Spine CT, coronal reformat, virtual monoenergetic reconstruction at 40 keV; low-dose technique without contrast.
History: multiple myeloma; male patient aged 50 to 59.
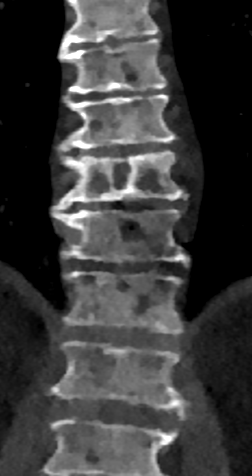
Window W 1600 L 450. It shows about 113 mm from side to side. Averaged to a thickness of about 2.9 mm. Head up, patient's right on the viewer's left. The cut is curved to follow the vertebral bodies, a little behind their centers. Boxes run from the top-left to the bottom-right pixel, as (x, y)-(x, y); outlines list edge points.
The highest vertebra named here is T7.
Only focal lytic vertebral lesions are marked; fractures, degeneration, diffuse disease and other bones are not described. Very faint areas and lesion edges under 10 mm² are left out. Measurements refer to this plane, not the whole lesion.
Levels shown: T7 to L2.
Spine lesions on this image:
[{"label": "focal osteolytic lesion", "size": "9 x 2 mm", "location": "(84, 51)-(104, 56)"},
{"label": "focal osteolytic lesion", "size": "11 x 6 mm", "location": "(121, 62)-(137, 83)"},
{"label": "focal osteolytic lesion", "size": "8 x 6 mm", "location": "(89, 120)-(102, 134)"},
{"label": "focal osteolytic lesion", "size": "15 x 11 mm", "location": "in 3 parts (size of the first), (136, 167)-(163, 193), (114, 162)-(129, 188) and (90, 171)-(109, 193)"},
{"label": "focal osteolytic lesion", "size": "13 x 10 mm", "location": "(119, 220)-(145, 241)"},
{"label": "focal osteolytic lesion", "size": "11 x 6 mm", "location": "(151, 243)-(174, 257)"},
{"label": "focal osteolytic lesion", "size": "6 x 4 mm", "location": "(82, 275)-(93, 284)"},
{"label": "focal osteolytic lesion", "size": "7 x 5 mm", "location": "(116, 280)-(130, 291)"},
{"label": "focal osteolytic lesion", "size": "10 x 7 mm", "location": "(133, 295)-(150, 314)"},
{"label": "focal osteolytic lesion", "size": "5 x 4 mm", "location": "(155, 280)-(165, 288)"},
{"label": "focal osteolytic lesion", "size": "7 x 6 mm", "location": "(85, 449)-(98, 463)"}]